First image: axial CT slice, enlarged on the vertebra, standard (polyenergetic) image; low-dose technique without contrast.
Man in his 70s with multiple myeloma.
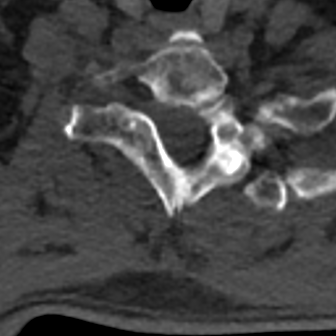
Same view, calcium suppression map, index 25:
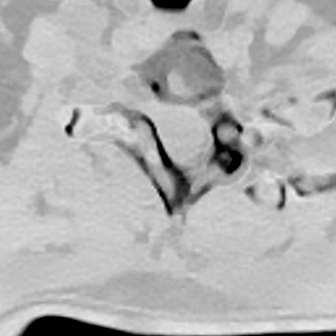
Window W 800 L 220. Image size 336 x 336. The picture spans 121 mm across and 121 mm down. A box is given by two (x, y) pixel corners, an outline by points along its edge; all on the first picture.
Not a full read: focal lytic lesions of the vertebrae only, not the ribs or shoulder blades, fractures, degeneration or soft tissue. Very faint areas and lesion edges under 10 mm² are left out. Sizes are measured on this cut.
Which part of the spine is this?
Cervical and thoracic spine.
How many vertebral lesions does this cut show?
One lytic lesion.
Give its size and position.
8 x 5 mm lytic lesion, at (168, 73)-(184, 93).